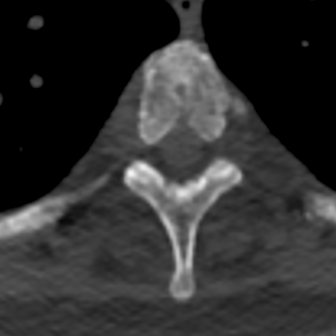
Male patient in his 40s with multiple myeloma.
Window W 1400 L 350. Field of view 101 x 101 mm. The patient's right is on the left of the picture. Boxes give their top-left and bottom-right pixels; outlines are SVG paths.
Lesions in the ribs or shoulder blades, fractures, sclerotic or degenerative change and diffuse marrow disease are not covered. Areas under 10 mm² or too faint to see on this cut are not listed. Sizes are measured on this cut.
Spine CT, axial close-up, standard (polyenergetic) image; unenhanced low-dose dual-energy scan.
The slice lies in the thoracic spine.
Vertebra: x1=124 y1=43 x2=240 y2=300.
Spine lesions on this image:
No focal lytic lesion is marked on this image.